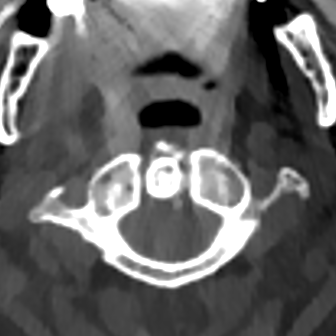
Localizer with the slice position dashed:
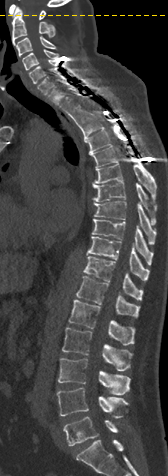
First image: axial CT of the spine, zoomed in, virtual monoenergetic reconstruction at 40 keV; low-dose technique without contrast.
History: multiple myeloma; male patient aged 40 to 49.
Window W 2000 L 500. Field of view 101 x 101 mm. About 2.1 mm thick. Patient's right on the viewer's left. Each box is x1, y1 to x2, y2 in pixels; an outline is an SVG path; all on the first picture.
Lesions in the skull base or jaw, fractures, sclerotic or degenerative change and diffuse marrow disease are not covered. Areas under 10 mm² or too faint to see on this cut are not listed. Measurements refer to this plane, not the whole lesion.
Levels in the slice: C1 and C2.
Vertebra: x1=30 y1=142 x2=308 y2=287.
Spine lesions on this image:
No lytic lesion was outlined on this cut.